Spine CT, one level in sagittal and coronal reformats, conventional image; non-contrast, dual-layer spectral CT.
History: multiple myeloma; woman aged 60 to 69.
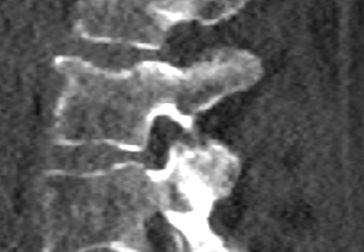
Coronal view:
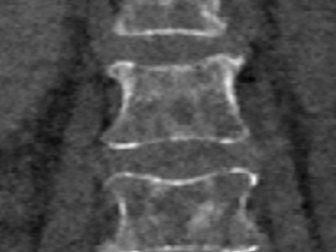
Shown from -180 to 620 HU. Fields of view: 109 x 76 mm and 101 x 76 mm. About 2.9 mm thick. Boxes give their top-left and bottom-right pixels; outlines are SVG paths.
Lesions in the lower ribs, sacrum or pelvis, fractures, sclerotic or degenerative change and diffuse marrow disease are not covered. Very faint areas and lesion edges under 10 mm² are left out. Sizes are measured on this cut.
Region: lumbar spine.
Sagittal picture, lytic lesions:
10 by 6 mm focal osteolytic lesion, outline M72 105L87 110V119L80 138H76L75 124L69 119V107Z.
27 by 18 mm focal osteolytic lesion, outline M55 176L84 178L91 191L102 196L112 186L118 192L129 194L128 201L117 202L121 209H129L117 218L116 226L105 232L106 240L89 242V238L105 225L101 206L94 201L80 206L73 205L70 218L58 219L53 216L52 204L57 193L43 183L47 178Z; attenuation near 60 HU.
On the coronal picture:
- Partly shown focal osteolytic lesion, outline M174 0H187L196 7L194 27L185 28L171 24Z; attenuation near 70 HU.
- 8 by 6 mm focal osteolytic lesion, outline M179 99L193 107V116L188 124L180 123L172 114L174 103Z.
- 11 by 6 mm focal osteolytic lesion, outline M218 103L225 104V109L236 126V129L231 130L227 136L217 133L213 117L207 114V108Z; attenuation near 60 HU.
- 30 by 15 mm focal osteolytic lesion, in 3 parts (size of the first), outline M228 173H240L248 180V187L239 196L238 207L230 217L223 216L226 206L220 201L208 198L202 202H186L183 205L184 212L189 216L185 223L186 233L179 234L163 211H155L154 200L171 188L201 183L205 191H211L214 178Z, outline M126 179H135L139 185L143 184L147 188L144 211L137 219L129 215L127 208L129 201L125 194Z and x1=222 y1=236 x2=255 y2=246; attenuation near 60 HU.
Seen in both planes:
The lesion at x1=69 y1=105 x2=87 y2=138 (sagittal) is the one at x1=207 y1=103 x2=236 y2=136 (coronal): 6 mm front to back, 9 mm side to side, 10 mm tall.